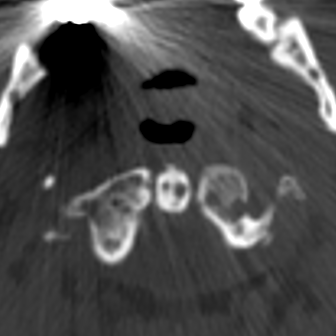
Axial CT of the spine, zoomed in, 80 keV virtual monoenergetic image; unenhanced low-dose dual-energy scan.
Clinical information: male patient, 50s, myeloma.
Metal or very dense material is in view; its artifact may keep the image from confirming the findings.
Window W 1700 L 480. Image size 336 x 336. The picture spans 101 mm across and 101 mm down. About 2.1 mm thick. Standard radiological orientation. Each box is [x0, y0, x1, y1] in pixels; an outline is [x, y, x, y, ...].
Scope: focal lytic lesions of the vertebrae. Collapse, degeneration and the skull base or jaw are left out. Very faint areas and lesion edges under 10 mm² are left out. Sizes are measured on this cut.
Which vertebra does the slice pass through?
Levels in the slice: C1 and C2.
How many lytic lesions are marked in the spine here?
No lytic lesion was outlined on this cut.